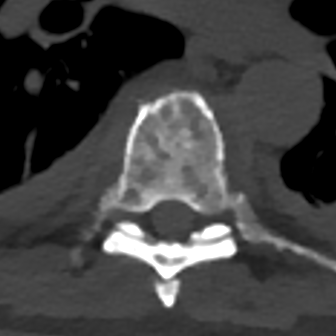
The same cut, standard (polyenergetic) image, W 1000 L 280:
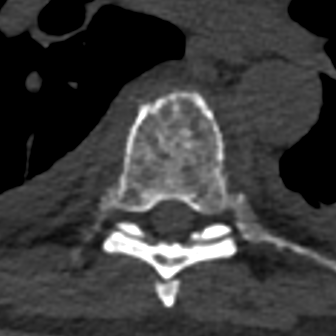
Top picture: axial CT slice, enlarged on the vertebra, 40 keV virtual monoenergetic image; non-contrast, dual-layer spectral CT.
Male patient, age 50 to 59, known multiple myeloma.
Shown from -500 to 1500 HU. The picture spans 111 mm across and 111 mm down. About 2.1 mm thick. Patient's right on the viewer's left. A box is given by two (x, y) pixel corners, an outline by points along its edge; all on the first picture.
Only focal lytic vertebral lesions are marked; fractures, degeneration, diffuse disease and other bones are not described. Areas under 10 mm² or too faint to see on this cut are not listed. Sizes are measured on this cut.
Thoracic spine.
Vertebra: (104, 91)-(236, 277).
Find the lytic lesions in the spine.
Focal osteolytic lesion, 5 by 4 mm, at (124, 189)-(136, 201). Focal osteolytic lesion, 5 by 4 mm, at (140, 169)-(154, 184). 11 by 4 mm focal osteolytic lesion, at (145, 132)-(169, 159). 13 by 6 mm focal osteolytic lesion, outline (183, 166) (189, 166) (192, 174) (201, 183) (207, 185) (203, 199) (197, 196) (197, 191) (185, 187) (187, 178) (182, 169). Focal osteolytic lesion, 8 by 4 mm, at (190, 115)-(204, 139).
Total: five focal osteolytic lesions. The largest measures 13 by 6 mm.